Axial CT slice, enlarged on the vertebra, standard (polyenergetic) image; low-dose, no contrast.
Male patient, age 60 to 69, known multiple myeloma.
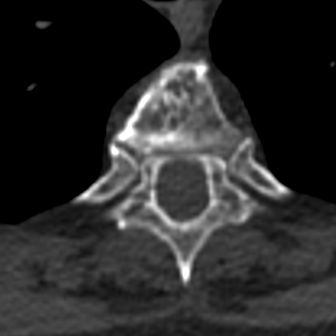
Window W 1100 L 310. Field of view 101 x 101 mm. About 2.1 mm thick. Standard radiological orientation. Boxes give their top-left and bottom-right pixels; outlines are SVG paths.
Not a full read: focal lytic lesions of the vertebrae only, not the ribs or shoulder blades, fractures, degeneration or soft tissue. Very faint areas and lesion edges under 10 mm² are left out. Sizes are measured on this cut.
Region: thoracic spine.
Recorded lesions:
Lytic lesion, 1.1 x 0.5 cm, at x1=136 y1=108 x2=168 y2=130. Lytic lesion, 0.8 x 0.6 cm, at x1=167 y1=73 x2=192 y2=94. 0.4 x 0.4 cm lytic lesion, at x1=206 y1=115 x2=220 y2=127.
Summary: three lytic lesions. The largest measures 1.1 x 0.5 cm.